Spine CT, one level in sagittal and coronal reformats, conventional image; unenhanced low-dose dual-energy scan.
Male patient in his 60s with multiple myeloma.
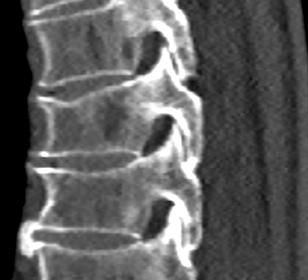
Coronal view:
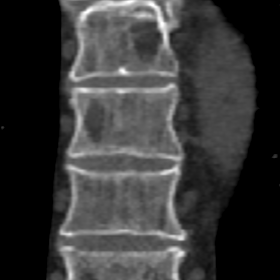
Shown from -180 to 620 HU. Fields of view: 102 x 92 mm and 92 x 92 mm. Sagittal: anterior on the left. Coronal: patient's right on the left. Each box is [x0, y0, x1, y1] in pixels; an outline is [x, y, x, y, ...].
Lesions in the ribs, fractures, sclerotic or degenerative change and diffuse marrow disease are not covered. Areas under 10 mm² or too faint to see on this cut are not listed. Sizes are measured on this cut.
The pictures show the thoracic spine.
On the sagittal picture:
- 14 mm osteolytic lesion, at [86, 25, 103, 67].
- 7 mm osteolytic lesion, at [122, 39, 133, 59].
- 12 mm osteolytic lesion, at [54, 108, 79, 143].
- 16 mm osteolytic lesion, at [98, 92, 127, 139].
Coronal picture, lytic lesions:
- 13 mm osteolytic lesion, at [131, 22, 161, 59].
- 14 mm osteolytic lesion, at [84, 99, 112, 141].
- 7 mm osteolytic lesion, at [158, 206, 165, 227].
- Partly shown osteolytic lesion, at [81, 272, 96, 279].
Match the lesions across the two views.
Sagittal [98, 92, 127, 139] matches coronal [84, 99, 112, 141]; AP 10 mm, transverse 9 mm, craniocaudal 16 mm.